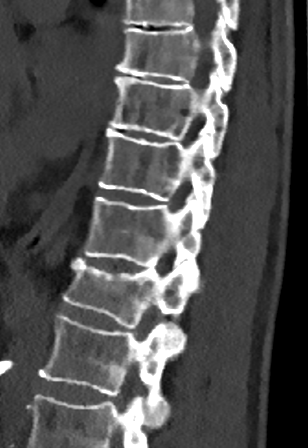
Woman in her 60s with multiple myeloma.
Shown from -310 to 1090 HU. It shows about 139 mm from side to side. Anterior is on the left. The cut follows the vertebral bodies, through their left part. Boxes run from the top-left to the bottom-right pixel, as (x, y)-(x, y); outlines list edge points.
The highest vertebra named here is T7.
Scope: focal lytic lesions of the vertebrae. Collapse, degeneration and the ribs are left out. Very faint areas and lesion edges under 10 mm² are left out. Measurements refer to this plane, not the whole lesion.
Spine CT, sagittal reformat, monoenergetic 40 keV image; non-contrast, dual-layer spectral CT.
The image shows T7 to L2.
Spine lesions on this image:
8 mm focal osteolytic lesion, at (136, 51)-(146, 67).
7 mm focal osteolytic lesion, at (123, 107)-(131, 121).
10 mm focal osteolytic lesion, at (137, 103)-(148, 124).
20 mm focal osteolytic lesion, outline (145, 145) (152, 147) (153, 152) (151, 160) (148, 161) (149, 168) (144, 177) (145, 181) (140, 187) (136, 187) (134, 185) (134, 177) (141, 164) (139, 157).
13 mm focal osteolytic lesion, at (167, 145)-(178, 173).
10 mm focal osteolytic lesion, at (103, 210)-(121, 229).
9 mm focal osteolytic lesion, at (43, 410)-(55, 430).